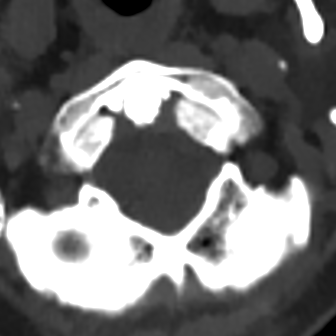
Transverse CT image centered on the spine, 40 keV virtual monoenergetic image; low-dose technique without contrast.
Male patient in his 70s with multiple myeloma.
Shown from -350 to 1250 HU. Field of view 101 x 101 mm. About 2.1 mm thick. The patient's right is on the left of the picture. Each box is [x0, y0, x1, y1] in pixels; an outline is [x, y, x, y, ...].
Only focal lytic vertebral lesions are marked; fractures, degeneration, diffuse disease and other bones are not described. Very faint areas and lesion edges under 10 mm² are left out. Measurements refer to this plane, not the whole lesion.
Levels in the slice: C1 and C2.
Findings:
No focal lytic lesion is marked on this image.